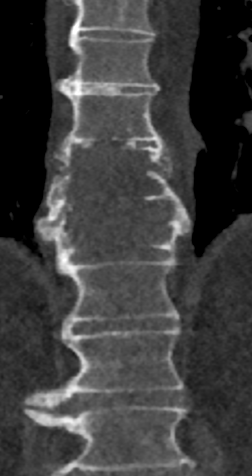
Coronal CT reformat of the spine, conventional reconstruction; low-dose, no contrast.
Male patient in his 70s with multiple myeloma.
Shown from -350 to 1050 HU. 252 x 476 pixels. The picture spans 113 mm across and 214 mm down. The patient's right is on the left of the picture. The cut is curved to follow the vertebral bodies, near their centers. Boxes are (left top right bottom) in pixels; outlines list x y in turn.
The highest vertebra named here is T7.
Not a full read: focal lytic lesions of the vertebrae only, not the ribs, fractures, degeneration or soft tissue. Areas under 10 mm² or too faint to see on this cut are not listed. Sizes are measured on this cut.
Levels shown: T7 to L2.
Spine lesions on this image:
Focal osteolytic lesion, 5.2 x 4.4 cm, outline (76 149 104 155 147 152 147 160 156 165 142 175 155 180 161 190 142 197 158 203 169 200 171 210 161 207 156 219 145 217 100 245 82 244 83 233 73 241 73 230 64 226 67 212 73 210 67 198). Focal osteolytic lesion, 1.0 x 0.7 cm, at (109 298 131 313).
In all, two focal osteolytic lesions on this image. Largest: 5.2 x 4.4 cm.